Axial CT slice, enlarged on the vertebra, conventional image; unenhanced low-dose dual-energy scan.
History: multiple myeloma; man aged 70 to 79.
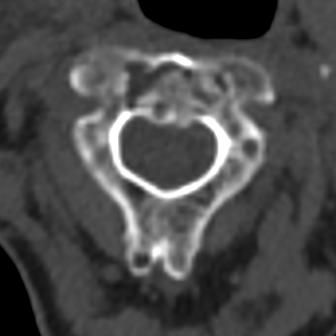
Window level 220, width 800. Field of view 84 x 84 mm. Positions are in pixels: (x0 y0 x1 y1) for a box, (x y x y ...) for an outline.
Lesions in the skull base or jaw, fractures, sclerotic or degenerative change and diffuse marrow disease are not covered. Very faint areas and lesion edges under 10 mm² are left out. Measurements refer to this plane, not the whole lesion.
The slice passes through C2.
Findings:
[{"label": "osteolytic lesion", "size": "1.6 x 1.0 cm", "location": "seen as 2 separate areas, of which the first was measured, outline (131 61 139 62 148 71 168 63 176 65 177 68 165 76 165 80 173 86 152 87 136 97 131 106 126 106 129 75 125 67) and outline (186 69 194 74 196 88 210 98 208 103 193 95 191 86 184 82)", "density": "about 10 HU inside"}]